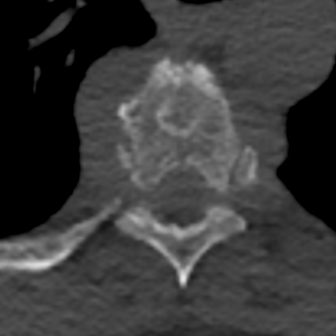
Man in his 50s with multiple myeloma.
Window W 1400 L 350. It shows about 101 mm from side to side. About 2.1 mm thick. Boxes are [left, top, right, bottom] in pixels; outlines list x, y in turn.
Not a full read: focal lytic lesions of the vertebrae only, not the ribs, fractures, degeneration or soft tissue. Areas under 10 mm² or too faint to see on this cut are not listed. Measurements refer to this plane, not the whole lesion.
Axial CT slice, enlarged on the vertebra, standard (polyenergetic) image; unenhanced low-dose dual-energy scan.
Thoracic spine.
This is T5.
Vertebra: [115, 67, 244, 284].
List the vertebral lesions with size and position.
Osteolytic lesion, 11 by 6 mm, at [177, 139, 211, 157].
Total: one osteolytic lesion.